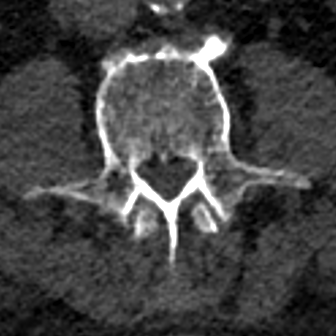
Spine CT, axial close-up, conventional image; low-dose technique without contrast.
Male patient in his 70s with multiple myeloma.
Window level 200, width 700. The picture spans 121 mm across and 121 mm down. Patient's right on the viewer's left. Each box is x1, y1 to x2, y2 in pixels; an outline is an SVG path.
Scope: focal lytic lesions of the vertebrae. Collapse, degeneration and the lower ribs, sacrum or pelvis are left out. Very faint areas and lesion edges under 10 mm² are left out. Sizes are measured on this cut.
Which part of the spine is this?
Region: lumbar spine.
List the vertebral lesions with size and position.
10 x 4 mm osteolytic lesion, in 2 parts (size of the first), x1=125 y1=119 x2=147 y2=137 and x1=107 y1=124 x2=117 y2=142.
9 x 7 mm osteolytic lesion, at x1=107 y1=170 x2=127 y2=193.
5 x 3 mm osteolytic lesion, at x1=205 y1=128 x2=212 y2=139.